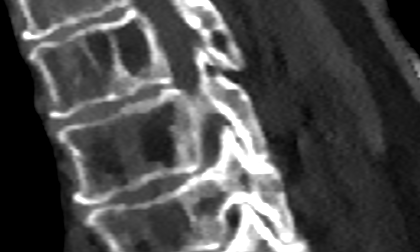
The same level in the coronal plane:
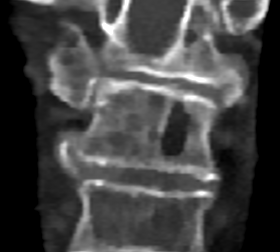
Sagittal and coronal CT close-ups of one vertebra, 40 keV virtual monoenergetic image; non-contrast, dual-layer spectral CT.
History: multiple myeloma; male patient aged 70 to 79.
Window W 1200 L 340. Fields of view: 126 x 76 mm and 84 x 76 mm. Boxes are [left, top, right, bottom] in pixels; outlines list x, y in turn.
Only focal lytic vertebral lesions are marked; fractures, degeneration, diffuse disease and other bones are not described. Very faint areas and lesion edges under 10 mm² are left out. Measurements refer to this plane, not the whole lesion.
The pictures show the thoracic spine.
Centered on T8. Also in view: T6, T7, T9 and T10.
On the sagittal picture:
| Label | Size on this cut | Position |
|---|---|---|
| focal osteolytic lesion | 28 by 17 mm | seen as 2 separate areas, of which the first was measured, outline [135, 20, 140, 23, 147, 45, 149, 64, 132, 74, 116, 54, 101, 90, 80, 92, 84, 81, 76, 51, 91, 55, 86, 37, 107, 33] and outline [50, 50, 59, 56, 62, 75, 71, 80, 71, 104, 63, 103, 56, 78, 43, 58] |
| focal osteolytic lesion | 6 by 4 mm | [213, 32, 225, 51] |
| focal osteolytic lesion | 16 by 10 mm | [89, 138, 127, 184] |
| focal osteolytic lesion | 19 by 11 mm | [138, 102, 174, 166] |
| focal osteolytic lesion | 14 by 12 mm | seen as 2 separate areas, of which the first was measured, [148, 204, 190, 249] and [131, 230, 153, 251] |
| focal osteolytic lesion | 11 by 6 mm | [193, 192, 225, 216] |
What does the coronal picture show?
| Finding | Size | Location |
|---|---|---|
| focal osteolytic lesion | 4 by 3 mm | [186, 30, 196, 44] |
| focal osteolytic lesion | 16 by 9 mm | [158, 102, 196, 155] |
| focal osteolytic lesion | 17 by 12 mm | seen as 2 separate areas, of which the first was measured, [135, 202, 183, 249] and [96, 222, 114, 234] |
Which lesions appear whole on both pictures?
The lesion at [138, 102, 174, 166] (sagittal) is the one at [158, 102, 196, 155] (coronal): 11 mm front to back, 12 mm side to side, 19 mm tall.